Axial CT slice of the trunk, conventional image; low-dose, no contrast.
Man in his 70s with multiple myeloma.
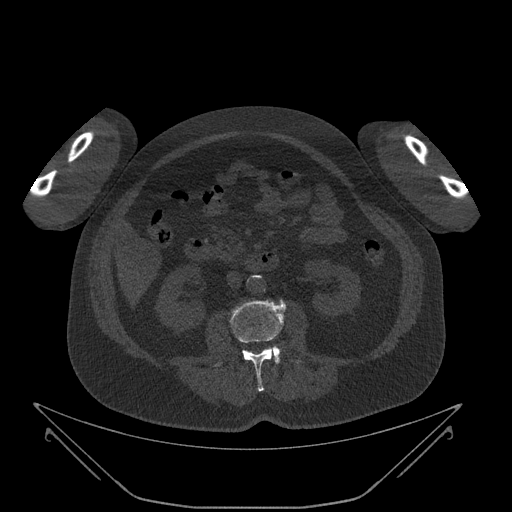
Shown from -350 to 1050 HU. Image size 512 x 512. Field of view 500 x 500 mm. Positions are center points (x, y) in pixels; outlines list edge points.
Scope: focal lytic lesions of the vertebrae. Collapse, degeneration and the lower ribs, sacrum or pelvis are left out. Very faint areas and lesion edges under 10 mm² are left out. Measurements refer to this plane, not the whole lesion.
Lumbar spine.
Recorded lesions:
No lytic lesion was outlined on this cut.